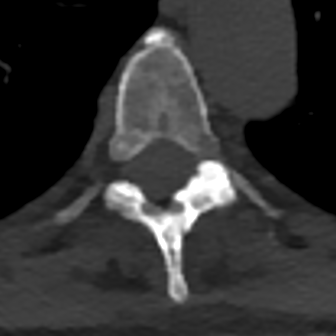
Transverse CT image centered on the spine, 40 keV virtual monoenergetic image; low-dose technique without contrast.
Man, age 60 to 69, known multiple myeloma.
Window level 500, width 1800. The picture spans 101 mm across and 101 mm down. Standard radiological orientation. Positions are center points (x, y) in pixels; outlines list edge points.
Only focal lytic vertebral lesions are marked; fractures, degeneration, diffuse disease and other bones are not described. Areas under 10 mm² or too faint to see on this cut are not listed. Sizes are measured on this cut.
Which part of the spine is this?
The slice lies in the thoracic spine.
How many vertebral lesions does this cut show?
One focal lytic lesion.
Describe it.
- Focal lytic lesion, 6 by 4 mm, at center (206, 143).